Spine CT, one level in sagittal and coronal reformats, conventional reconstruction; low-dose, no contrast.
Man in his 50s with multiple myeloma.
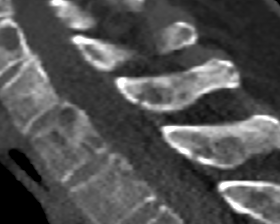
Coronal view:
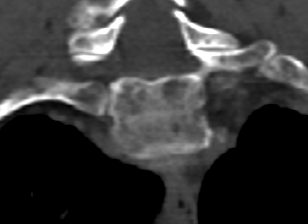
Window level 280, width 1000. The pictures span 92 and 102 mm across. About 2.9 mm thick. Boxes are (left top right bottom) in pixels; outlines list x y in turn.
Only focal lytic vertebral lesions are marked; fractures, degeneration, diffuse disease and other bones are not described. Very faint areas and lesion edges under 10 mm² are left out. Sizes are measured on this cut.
Cervical and thoracic spine.
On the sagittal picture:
Focal lytic lesion, partly shown, at (0 28 19 50). Focal lytic lesion, 6 mm, at (50 131 63 145). 7 mm focal lytic lesion, at (59 107 75 127). Focal lytic lesion, partly shown, at (159 215 172 223).
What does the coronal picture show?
Focal lytic lesion, 9 mm, at (161 79 186 100).
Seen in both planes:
The lesion at (59 107 75 127) (sagittal) is the one at (161 79 186 100) (coronal).